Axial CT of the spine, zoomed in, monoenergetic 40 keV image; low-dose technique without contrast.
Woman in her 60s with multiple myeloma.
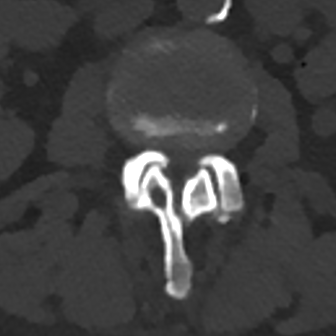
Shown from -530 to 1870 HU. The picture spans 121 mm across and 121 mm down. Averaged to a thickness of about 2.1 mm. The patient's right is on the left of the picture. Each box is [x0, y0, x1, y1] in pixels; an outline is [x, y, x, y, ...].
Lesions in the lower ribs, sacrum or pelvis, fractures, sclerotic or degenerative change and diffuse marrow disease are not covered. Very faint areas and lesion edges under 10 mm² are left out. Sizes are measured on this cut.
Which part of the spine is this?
The slice lies in the lumbar spine.
The slice cuts parts of L2 and L3.
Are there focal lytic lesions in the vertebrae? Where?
No lytic lesion was outlined on this cut.